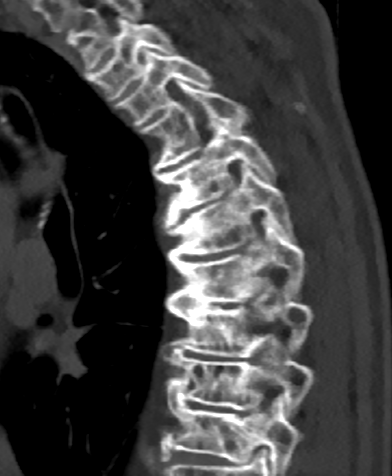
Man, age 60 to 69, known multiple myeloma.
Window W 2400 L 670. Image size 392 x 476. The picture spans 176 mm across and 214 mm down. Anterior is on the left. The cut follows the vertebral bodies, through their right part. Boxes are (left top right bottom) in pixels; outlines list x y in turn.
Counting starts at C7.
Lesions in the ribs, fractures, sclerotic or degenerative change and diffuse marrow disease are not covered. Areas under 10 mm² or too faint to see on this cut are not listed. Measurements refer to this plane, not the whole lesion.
Sagittal CT reformat of the spine, monoenergetic 40 keV image; non-contrast, dual-layer spectral CT.
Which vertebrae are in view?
The image shows C7 to T11.
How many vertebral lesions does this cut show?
Twelve focal osteolytic lesions.
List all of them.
Focal osteolytic lesion, partly visible, at (44 0 62 16).
Focal osteolytic lesion, 8 x 4 mm, at (81 13 91 28).
Focal osteolytic lesion, 5 x 3 mm, at (113 63 122 71).
Focal osteolytic lesion, 6 x 3 mm, at (122 47 128 58).
Focal osteolytic lesion, 6 x 5 mm, at (135 99 147 112).
Focal osteolytic lesion, 12 x 10 mm, outline (180 113 184 115 184 120 188 125 188 132 183 133 181 136 176 133 168 132 163 127 163 123 169 120 173 124 172 128 174 130 178 128 181 125 179 119).
Focal osteolytic lesion, 4 x 3 mm, at (210 183 217 191).
Focal osteolytic lesion, 8 x 5 mm, at (228 228 240 242).
Focal osteolytic lesion, 8 x 4 mm, seen as 3 separate areas, of which the first was measured, (213 384 225 400), (213 366 223 377) and (195 366 201 376).
Focal osteolytic lesion, 13 x 4 mm, seen as 2 separate areas, of which the first was measured, (221 425 234 451) and (196 418 208 428).
Focal osteolytic lesion, 5 x 3 mm, at (281 434 288 443).
Focal osteolytic lesion, partly visible, seen as 2 separate areas, (200 471 214 475) and (185 469 193 475).